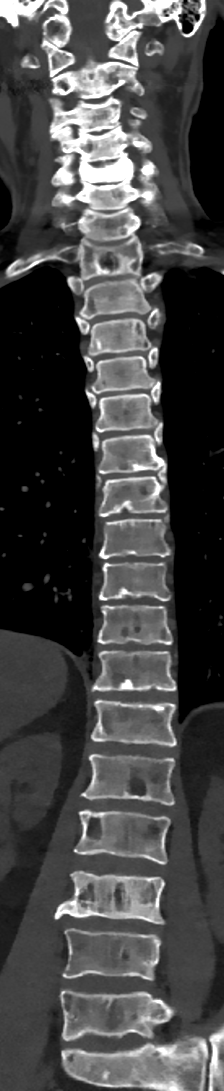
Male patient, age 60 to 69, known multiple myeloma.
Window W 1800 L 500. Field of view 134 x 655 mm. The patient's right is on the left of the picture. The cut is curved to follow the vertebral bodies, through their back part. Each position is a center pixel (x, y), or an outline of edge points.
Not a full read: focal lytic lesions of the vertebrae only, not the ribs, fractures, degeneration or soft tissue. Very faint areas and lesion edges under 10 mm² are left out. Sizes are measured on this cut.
Spine CT, coronal reformat, 40 keV virtual monoenergetic image; unenhanced low-dose dual-energy scan.
Levels shown: C1 to L5.
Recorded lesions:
[{"label": "focal lytic lesion", "size": "7 x 4 mm", "location": "center (112, 78)"},
{"label": "focal lytic lesion", "size": "5 x 4 mm", "location": "center (88, 147)"},
{"label": "focal lytic lesion", "size": "11 x 8 mm", "location": "center (107, 260)"},
{"label": "focal lytic lesion", "size": "5 x 3 mm", "location": "center (134, 265)"},
{"label": "focal lytic lesion", "size": "8 x 4 mm", "location": "center (91, 304)"},
{"label": "focal lytic lesion", "size": "5 x 3 mm", "location": "center (123, 467)"},
{"label": "focal lytic lesion", "size": "5 x 3 mm", "location": "center (142, 490)"},
{"label": "focal lytic lesion", "size": "6 x 4 mm", "location": "center (124, 631)"},
{"label": "focal lytic lesion", "size": "14 x 6 mm", "location": "center (106, 721)"},
{"label": "focal lytic lesion", "size": "16 x 11 mm", "location": "center (137, 782)"},
{"label": "focal lytic lesion", "size": "13 x 8 mm", "location": "center (94, 828)"},
{"label": "focal lytic lesion", "size": "7 x 5 mm", "location": "center (153, 829)"},
{"label": "focal lytic lesion", "size": "13 x 9 mm", "location": "center (85, 891)"},
{"label": "focal lytic lesion", "size": "11 x 6 mm", "location": "center (118, 896)"},
{"label": "focal lytic lesion", "size": "6 x 4 mm", "location": "center (125, 955)"},
{"label": "focal lytic lesion", "size": "10 x 3 mm", "location": "center (67, 1002)"}]